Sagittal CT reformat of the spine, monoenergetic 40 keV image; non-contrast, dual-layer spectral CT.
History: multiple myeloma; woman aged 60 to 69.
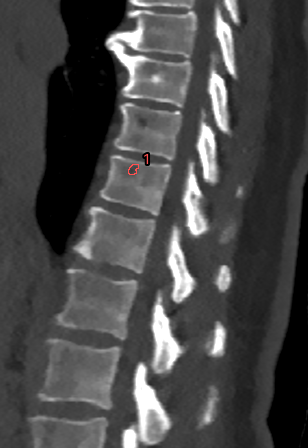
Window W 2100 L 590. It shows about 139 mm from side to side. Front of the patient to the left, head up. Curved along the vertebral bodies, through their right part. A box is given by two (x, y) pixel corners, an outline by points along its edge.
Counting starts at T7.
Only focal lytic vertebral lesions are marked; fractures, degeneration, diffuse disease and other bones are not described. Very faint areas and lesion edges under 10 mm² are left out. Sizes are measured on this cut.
Vertebrae in view: T7 to L3.
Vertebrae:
T7: (130, 0)-(237, 22)
T8: (106, 10)-(235, 73)
T9: (109, 44)-(229, 130)
T10: (115, 104)-(216, 183)
T11: (99, 156)-(207, 235)
T12: (76, 208)-(231, 301)
L1: (58, 270)-(224, 372)
L2: (39, 339)-(213, 443)
L3: (30, 416)-(135, 447)
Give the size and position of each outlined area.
1. 5 x 3 mm focal osteolytic lesion, at (129, 165)-(137, 173).